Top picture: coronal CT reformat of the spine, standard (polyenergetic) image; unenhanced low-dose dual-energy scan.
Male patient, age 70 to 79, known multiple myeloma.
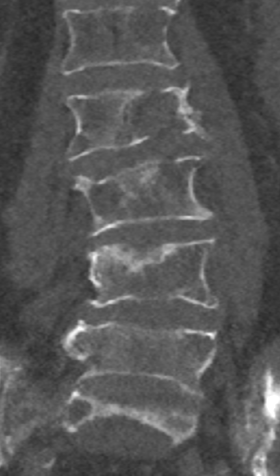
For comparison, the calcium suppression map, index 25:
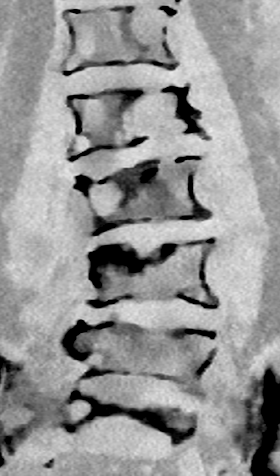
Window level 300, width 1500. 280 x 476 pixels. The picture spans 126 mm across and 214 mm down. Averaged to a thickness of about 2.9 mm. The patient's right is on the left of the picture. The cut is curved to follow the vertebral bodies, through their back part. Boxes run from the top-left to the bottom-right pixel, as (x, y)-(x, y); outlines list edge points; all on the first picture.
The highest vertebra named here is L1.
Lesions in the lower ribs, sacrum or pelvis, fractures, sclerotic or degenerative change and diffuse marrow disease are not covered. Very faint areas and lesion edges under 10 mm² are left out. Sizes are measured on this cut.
Vertebrae in view: L1 to L5.
Spine lesions on this image:
Focal osteolytic lesion, 15 mm, at (76, 24)-(93, 57). 17 mm focal osteolytic lesion, at (130, 10)-(166, 42). 15 mm focal osteolytic lesion, seen as 2 separate areas, of which the first was measured, (82, 100)-(103, 130) and (77, 136)-(89, 150). 32 mm focal osteolytic lesion, outline (151, 91) (174, 97) (173, 116) (185, 127) (181, 130) (159, 129) (149, 135) (133, 133) (131, 138) (117, 137) (122, 128) (127, 130) (131, 127) (124, 123) (123, 117) (125, 115) (130, 117) (134, 103) (146, 98). 15 mm focal osteolytic lesion, at (91, 184)-(122, 215). Focal osteolytic lesion, 19 mm, at (158, 160)-(189, 197). 35 mm focal osteolytic lesion, seen as 2 separate areas, of which the first was measured, outline (196, 245) (200, 248) (200, 259) (193, 282) (182, 287) (172, 287) (164, 282) (152, 289) (150, 295) (144, 295) (143, 289) (137, 290) (132, 286) (133, 278) (137, 276) (143, 280) (147, 278) (146, 268) (159, 267) (176, 256) (180, 249) (191, 249) and (198, 287)-(205, 299). 6 mm focal osteolytic lesion, at (93, 354)-(101, 365). Focal osteolytic lesion, 11 mm, at (190, 336)-(211, 352).
In all, nine focal osteolytic lesions on this image. The largest measures 35 mm.